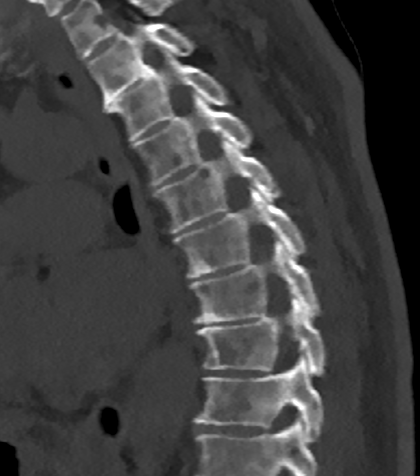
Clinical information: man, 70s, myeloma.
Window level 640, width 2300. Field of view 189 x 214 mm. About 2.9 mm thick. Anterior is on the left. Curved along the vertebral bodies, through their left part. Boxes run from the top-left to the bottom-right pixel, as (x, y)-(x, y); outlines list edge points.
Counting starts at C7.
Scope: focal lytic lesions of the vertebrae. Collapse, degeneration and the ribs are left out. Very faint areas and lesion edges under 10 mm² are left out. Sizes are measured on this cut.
Sagittal reconstruction of a spine CT, monoenergetic 40 keV image; low-dose, no contrast.
Vertebrae in view: C7 to T10.
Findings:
7 x 4 mm focal osteolytic lesion, at (94, 15)-(106, 29). Focal osteolytic lesion, 9 x 5 mm, at (130, 94)-(142, 111). 6 x 5 mm focal osteolytic lesion, at (143, 142)-(156, 153). Focal osteolytic lesion, 4 x 3 mm, at (173, 157)-(180, 165). Focal osteolytic lesion, 9 x 5 mm, at (178, 201)-(188, 220). Focal osteolytic lesion, 5 x 4 mm, at (199, 169)-(208, 178). 7 x 5 mm focal osteolytic lesion, at (244, 282)-(257, 292). 14 x 9 mm focal osteolytic lesion, outline (215, 338) (225, 338) (229, 343) (229, 346) (238, 353) (238, 356) (232, 363) (222, 363) (220, 361). Focal osteolytic lesion, 11 x 5 mm, at (233, 388)-(249, 409).
In all, nine focal osteolytic lesions on this image. The largest measures 14 x 9 mm.